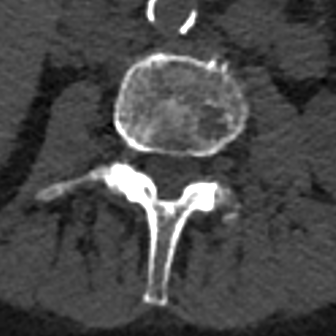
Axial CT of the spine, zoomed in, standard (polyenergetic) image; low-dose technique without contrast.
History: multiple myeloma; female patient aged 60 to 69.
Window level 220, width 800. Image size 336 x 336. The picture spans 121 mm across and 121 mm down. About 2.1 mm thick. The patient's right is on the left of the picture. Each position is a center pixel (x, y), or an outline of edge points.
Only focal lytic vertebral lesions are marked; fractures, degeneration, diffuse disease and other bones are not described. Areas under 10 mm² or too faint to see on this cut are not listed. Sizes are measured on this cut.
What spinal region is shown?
The slice lies in the lumbar spine.
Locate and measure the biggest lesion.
- Focal lytic lesion, 1.3 x 1.1 cm, at center (211, 122); attenuation near 40 HU.